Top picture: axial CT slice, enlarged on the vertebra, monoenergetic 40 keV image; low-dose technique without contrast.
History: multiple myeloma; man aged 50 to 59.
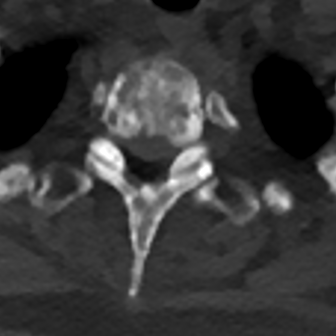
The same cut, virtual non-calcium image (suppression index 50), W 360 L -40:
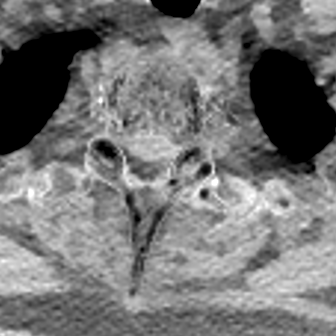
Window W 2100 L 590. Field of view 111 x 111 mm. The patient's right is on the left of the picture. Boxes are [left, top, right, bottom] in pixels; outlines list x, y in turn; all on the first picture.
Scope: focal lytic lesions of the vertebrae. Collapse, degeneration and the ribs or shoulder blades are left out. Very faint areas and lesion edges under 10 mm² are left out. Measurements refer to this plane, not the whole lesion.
Region: thoracic spine.
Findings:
Focal lytic lesion, 4 x 3 mm, at [108, 112, 116, 124].
Focal lytic lesion, 11 x 4 mm, outline [132, 71, 138, 73, 140, 79, 125, 95, 125, 100, 121, 101, 117, 92].
Focal lytic lesion, 7 x 4 mm, at [164, 64, 181, 81].